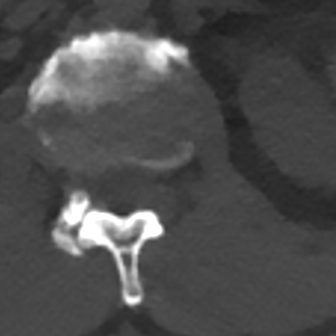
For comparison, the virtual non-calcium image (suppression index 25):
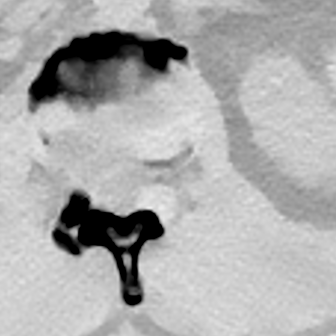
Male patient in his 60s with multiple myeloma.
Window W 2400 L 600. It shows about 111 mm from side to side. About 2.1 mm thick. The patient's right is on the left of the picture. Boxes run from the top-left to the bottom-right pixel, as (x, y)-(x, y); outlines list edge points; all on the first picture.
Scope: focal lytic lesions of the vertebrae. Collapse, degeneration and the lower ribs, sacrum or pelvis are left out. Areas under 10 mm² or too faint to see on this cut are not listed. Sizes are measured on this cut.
First image: transverse CT image centered on the spine, 40 keV virtual monoenergetic image; non-contrast, dual-layer spectral CT.
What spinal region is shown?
The slice lies in the lumbar spine.
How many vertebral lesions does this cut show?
No lytic lesion was outlined on this cut.